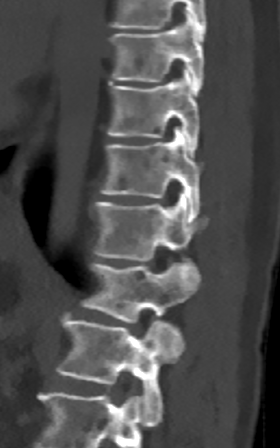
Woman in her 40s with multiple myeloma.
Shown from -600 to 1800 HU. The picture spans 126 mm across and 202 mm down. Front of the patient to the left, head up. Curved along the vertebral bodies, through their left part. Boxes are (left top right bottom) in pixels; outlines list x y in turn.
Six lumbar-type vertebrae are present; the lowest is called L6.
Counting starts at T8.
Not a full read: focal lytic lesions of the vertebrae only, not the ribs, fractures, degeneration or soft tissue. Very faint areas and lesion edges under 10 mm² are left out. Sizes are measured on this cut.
Sagittal reconstruction of a spine CT, 40 keV virtual monoenergetic image; unenhanced low-dose dual-energy scan.
Vertebrae in view: T8 to L3.
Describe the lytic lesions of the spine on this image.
| Finding | Size | Location |
|---|---|---|
| focal lytic lesion | 14 mm | outline (137 43 155 44 148 49 142 49 140 51 143 54 148 55 143 58 144 64 140 70 137 70 134 65 136 51 132 48) |
| focal lytic lesion | 5 mm | (119 178 126 189) |
| focal lytic lesion | 5 mm | (136 271 144 280) |
| focal lytic lesion | 9 mm | seen as 2 separate areas, of which the first was measured, (82 416 96 432) and (97 419 107 429) |